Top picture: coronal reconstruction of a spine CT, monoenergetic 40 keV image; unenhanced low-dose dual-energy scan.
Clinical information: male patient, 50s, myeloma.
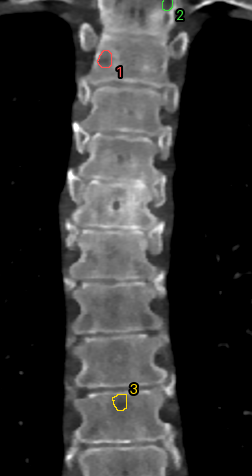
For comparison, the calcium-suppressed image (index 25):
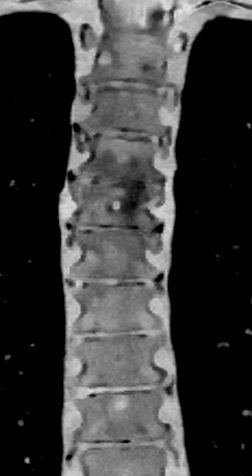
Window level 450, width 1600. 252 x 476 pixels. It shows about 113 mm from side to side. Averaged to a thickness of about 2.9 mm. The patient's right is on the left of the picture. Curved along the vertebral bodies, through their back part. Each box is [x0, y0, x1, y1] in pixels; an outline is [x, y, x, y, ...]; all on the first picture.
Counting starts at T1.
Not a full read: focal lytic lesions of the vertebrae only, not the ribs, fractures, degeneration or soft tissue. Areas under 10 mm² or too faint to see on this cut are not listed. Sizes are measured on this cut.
Vertebrae in view: T1 to T10.
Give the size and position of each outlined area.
1. Focal lytic lesion, 7 x 6 mm, at [98, 51, 110, 66].
2. Partly shown focal lytic lesion, at [163, 0, 171, 9].
3. Focal lytic lesion, 7 x 6 mm, at [113, 395, 125, 409].